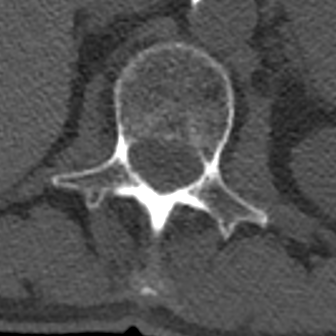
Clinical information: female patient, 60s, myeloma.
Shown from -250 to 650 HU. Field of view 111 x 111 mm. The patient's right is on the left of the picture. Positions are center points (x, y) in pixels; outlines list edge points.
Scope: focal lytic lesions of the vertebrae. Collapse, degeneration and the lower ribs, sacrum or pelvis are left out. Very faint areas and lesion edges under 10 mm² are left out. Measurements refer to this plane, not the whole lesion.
Spine CT, axial close-up, 80 keV virtual monoenergetic image; non-contrast, dual-layer spectral CT.
Region: lumbar spine.
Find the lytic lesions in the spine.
[{"label": "focal osteolytic lesion", "size": "8 mm", "location": "center (213, 90)"}]